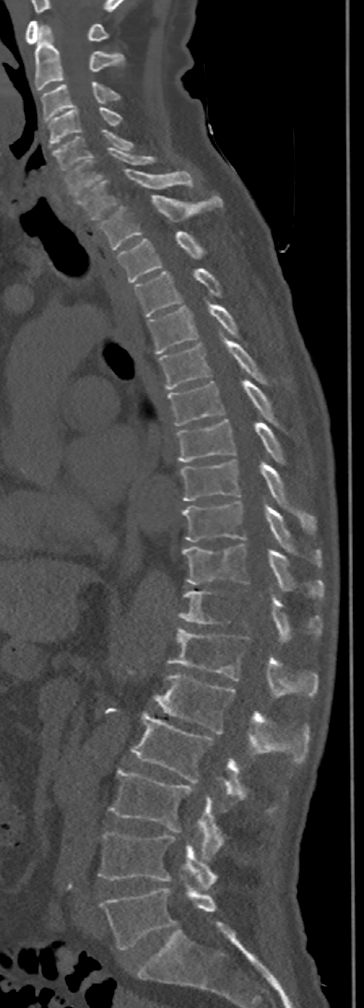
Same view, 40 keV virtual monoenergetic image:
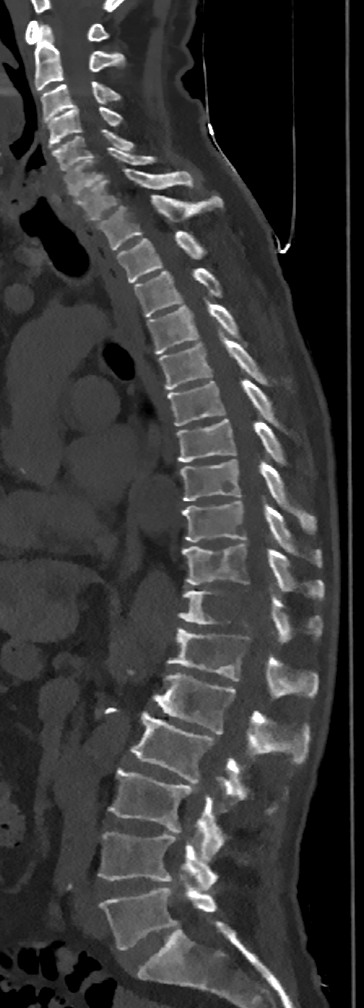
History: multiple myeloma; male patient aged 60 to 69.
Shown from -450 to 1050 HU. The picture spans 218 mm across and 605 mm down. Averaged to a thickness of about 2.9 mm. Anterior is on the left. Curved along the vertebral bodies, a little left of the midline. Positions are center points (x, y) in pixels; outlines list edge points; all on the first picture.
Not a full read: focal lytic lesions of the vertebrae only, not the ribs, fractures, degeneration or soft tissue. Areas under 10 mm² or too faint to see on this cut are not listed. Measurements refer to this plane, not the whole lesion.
Top picture: sagittal reconstruction of a spine CT, conventional reconstruction; low-dose technique without contrast.
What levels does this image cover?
Vertebrae in view: C1 to L5.
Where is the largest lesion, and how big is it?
28 mm focal lytic lesion, outline (230, 593) (246, 594) (246, 605) (242, 619) (238, 621) (215, 620) (203, 611) (202, 602) (206, 595) (225, 595); attenuation near 40 HU.
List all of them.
- 8 mm focal lytic lesion, at center (89, 170).
- 10 mm focal lytic lesion, at center (199, 408); attenuation near 80 HU.
- 7 mm focal lytic lesion, at center (226, 486).
- 9 mm focal lytic lesion, at center (215, 562); attenuation near 70 HU.
- 28 mm focal lytic lesion, outline (230, 593) (246, 594) (246, 605) (242, 619) (238, 621) (215, 620) (203, 611) (202, 602) (206, 595) (225, 595); attenuation near 40 HU.
- 18 mm focal lytic lesion, at center (200, 651); attenuation near 40 HU.
- 13 mm focal lytic lesion, at center (191, 702); attenuation near 40 HU.